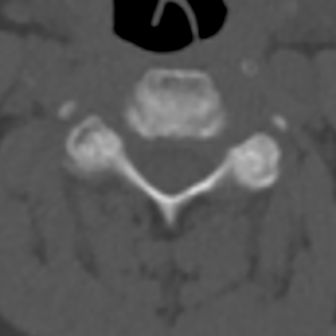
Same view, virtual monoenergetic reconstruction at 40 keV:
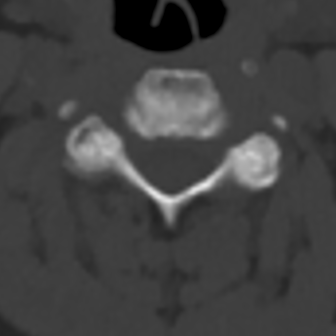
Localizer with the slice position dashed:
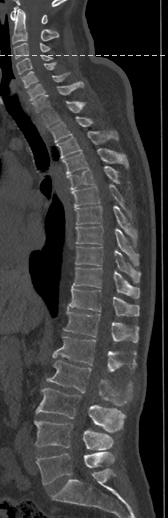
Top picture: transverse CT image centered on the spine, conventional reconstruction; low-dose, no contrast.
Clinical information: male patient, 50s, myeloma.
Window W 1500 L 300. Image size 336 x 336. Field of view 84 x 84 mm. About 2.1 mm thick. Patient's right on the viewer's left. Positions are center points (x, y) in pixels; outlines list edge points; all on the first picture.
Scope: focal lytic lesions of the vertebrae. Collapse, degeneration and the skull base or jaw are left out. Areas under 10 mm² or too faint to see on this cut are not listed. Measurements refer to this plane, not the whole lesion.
Levels in the slice: C3 and C4.
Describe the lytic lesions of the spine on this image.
No lytic lesion was outlined on this cut.